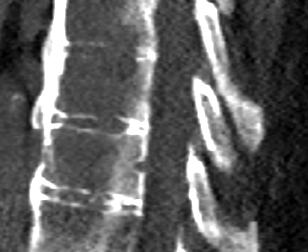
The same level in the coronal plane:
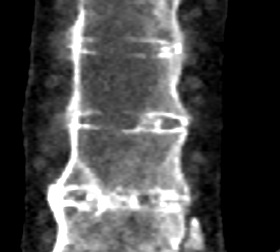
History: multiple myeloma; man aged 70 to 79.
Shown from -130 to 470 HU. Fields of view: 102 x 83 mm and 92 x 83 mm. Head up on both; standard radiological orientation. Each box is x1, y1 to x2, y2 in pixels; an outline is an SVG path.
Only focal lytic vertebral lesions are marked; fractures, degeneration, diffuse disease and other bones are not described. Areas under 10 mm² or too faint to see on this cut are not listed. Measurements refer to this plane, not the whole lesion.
Two enlarged CT reformats of a vertebra, sagittal then coronal, conventional image; non-contrast, dual-layer spectral CT.
Thoracic spine.
The pictures are centered on T9. Neighbors in view: T8, T10 and T11.
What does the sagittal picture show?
Partly shown lytic lesion, outline M68 0H124L126 3L118 9L117 14L120 22L137 34V44L111 46L100 41L72 46L65 32Z.
30 by 21 mm lytic lesion, outline M72 54L82 58L135 60L138 67L126 82L122 115L103 119L92 113H69L56 106L65 61Z.
24 by 20 mm lytic lesion, outline M60 129L104 134L114 144L117 154L112 158L108 180L102 189L73 188L63 184L54 173L56 150L53 141Z.
20 by 14 mm lytic lesion, at x1=41 y1=205 x2=100 y2=247.
10 by 7 mm lytic lesion, at x1=116 y1=216 x2=141 y2=237.
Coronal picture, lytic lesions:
Partly shown lytic lesion, at x1=84 y1=0 x2=145 y2=42.
28 by 20 mm lytic lesion, outline M100 53L150 59L162 67L156 84L148 87L151 96L141 110L108 114L92 108L84 100L81 60Z.
19 by 15 mm lytic lesion, at x1=82 y1=130 x2=133 y2=183.
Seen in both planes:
Sagittal x1=56 y1=54 x2=138 y2=119 matches coronal x1=81 y1=53 x2=162 y2=114; AP 27 mm, transverse 27 mm, craniocaudal 22 mm.
Sagittal x1=53 y1=129 x2=117 y2=190 matches coronal x1=82 y1=130 x2=133 y2=183; AP 21 mm, transverse 17 mm, craniocaudal 20 mm.